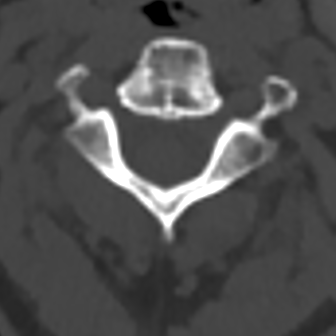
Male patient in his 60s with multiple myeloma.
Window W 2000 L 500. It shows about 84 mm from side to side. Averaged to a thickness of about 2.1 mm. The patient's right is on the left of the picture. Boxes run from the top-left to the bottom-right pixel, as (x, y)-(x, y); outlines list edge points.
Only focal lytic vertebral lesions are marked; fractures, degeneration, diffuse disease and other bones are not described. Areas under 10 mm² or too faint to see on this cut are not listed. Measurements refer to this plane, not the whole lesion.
Axial CT slice, enlarged on the vertebra, 40 keV virtual monoenergetic image; low-dose, no contrast.
This is C2.
Spine lesions on this image:
[{"label": "focal osteolytic lesion", "size": "6 mm", "location": "seen as 2 separate areas, of which the first was measured, (172, 88)-(194, 106) and (150, 88)-(163, 106)"}]